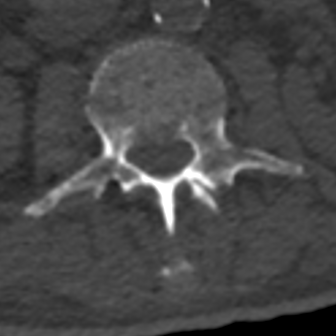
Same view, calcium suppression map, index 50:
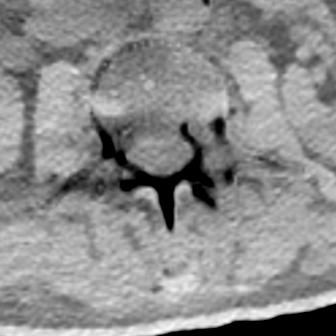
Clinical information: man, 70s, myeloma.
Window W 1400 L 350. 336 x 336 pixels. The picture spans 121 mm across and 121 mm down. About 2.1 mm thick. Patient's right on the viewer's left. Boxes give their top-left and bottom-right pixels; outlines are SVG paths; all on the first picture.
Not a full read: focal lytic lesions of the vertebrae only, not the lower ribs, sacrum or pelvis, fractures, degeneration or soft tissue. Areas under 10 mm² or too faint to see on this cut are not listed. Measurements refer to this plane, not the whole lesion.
Top picture: transverse CT image centered on the spine, conventional image; unenhanced low-dose dual-energy scan.
Region: lumbar spine.
Vertebra: x1=25 y1=39 x2=301 y2=233.
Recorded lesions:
| Label | Size on this cut | Position |
|---|---|---|
| lytic lesion | 14 mm | x1=90 y1=93 x2=125 y2=114 |